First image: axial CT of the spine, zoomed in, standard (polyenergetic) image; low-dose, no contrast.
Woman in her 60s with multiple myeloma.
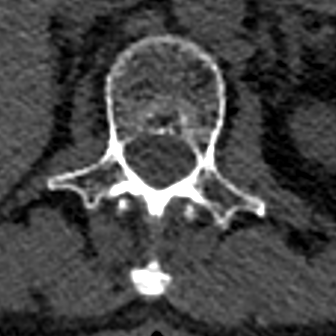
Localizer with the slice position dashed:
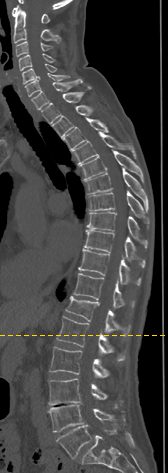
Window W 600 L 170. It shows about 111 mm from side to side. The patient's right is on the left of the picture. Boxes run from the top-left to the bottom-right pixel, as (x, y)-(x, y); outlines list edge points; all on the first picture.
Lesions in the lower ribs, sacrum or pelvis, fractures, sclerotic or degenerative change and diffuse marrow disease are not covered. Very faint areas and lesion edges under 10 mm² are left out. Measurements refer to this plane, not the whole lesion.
Levels in the slice: T12 and L1.
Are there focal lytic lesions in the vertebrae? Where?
1.3 x 0.8 cm osteolytic lesion, in 2 parts (size of the first), outline (145, 78) (159, 88) (151, 100) (141, 98) (136, 101) (131, 92) (125, 98) (122, 96) (124, 90) (129, 90) (133, 84) and (113, 102)-(136, 119). 1.0 x 0.7 cm osteolytic lesion, at (190, 61)-(213, 89). Osteolytic lesion, 0.7 x 0.5 cm, at (196, 111)-(216, 125).
Total: three osteolytic lesions. Largest: 1.3 x 0.8 cm.